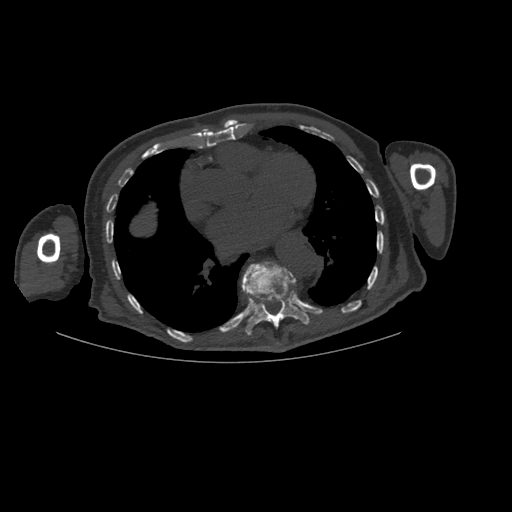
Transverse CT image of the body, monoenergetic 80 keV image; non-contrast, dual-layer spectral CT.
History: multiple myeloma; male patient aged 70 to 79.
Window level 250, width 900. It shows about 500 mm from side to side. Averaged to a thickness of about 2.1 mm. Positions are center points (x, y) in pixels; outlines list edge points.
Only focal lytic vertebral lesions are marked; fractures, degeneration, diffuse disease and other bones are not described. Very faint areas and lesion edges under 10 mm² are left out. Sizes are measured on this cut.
The slice lies in the thoracic spine.
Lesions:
Lytic lesion, 16 x 6 mm, seen as 2 separate areas, of which the first was measured, center (254, 299) and center (260, 309). Lytic lesion, 20 x 9 mm, at center (288, 291).
In all, two lytic lesions on this image. Largest: 20 x 9 mm.